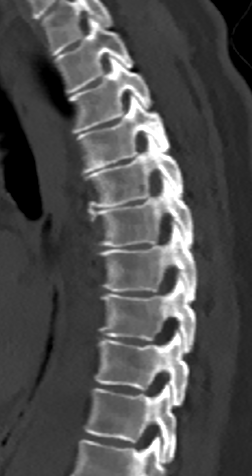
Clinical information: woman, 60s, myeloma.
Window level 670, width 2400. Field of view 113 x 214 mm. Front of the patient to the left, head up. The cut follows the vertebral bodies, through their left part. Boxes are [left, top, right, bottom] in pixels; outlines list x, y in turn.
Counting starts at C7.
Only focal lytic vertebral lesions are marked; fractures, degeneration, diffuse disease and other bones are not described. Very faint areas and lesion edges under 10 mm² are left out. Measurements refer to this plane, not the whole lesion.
Sagittal reconstruction of a spine CT, monoenergetic 40 keV image; low-dose, no contrast.
The image shows C7 to T11.
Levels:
C7: [27, 0, 56, 18]
T1: [42, 0, 112, 54]
T2: [55, 18, 132, 91]
T3: [70, 58, 150, 131]
T4: [78, 96, 169, 170]
T5: [88, 135, 183, 206]
T6: [90, 181, 193, 246]
T7: [104, 226, 195, 300]
T8: [100, 278, 195, 350]
T9: [94, 333, 188, 405]
T10: [85, 385, 175, 461]
T11: [70, 437, 164, 475]
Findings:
No focal lytic lesion is marked on this image.